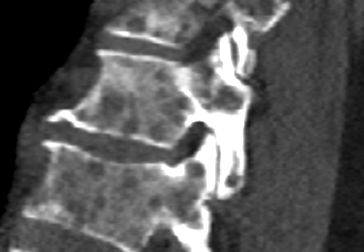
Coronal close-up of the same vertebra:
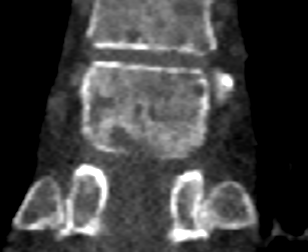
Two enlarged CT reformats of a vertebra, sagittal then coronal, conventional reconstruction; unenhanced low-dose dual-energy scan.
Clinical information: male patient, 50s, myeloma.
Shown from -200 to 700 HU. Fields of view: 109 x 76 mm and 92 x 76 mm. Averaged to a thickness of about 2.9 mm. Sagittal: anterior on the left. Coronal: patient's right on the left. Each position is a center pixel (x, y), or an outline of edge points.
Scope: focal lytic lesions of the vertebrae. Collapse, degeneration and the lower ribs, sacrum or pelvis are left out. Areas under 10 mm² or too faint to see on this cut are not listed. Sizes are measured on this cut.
Thoracic spine.
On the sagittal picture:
| Finding | Size | Location |
|---|---|---|
| lytic lesion | 5 by 3 mm | center (135, 24) |
| lytic lesion | 8 by 6 mm | center (113, 100) |
| lytic lesion | 6 by 4 mm | center (130, 125) |
| lytic lesion | 4 by 4 mm | center (155, 131) |
| lytic lesion | 8 by 5 mm | center (176, 108) |
| lytic lesion | 8 by 4 mm | center (77, 212) |
| lytic lesion | 5 by 4 mm | center (95, 168) |
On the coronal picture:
| Finding | Size | Location |
|---|---|---|
| lytic lesion | 4 by 3 mm | center (133, 35) |
| lytic lesion | partly visible | center (188, 7) |
| lytic lesion | 6 by 3 mm | center (102, 102) |
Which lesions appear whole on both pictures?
Sagittal center (176, 108) matches coronal center (102, 102); AP 7 mm, transverse 6 mm, craniocaudal 7 mm.